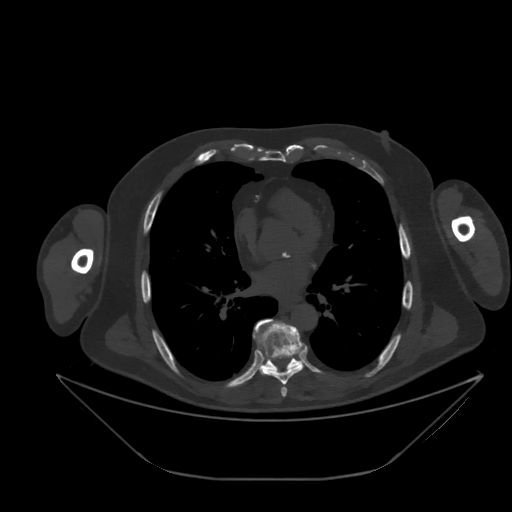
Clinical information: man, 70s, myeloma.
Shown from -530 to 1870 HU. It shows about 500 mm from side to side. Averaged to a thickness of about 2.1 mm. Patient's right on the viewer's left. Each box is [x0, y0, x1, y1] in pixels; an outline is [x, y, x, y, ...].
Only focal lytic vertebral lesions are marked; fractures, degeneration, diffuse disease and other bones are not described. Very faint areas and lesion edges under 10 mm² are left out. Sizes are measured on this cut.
Axial CT slice of the trunk, 40 keV virtual monoenergetic image; low-dose technique without contrast.
Thoracic spine.
Levels in the slice: T7, T8 and T9.
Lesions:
No focal lytic lesion is marked on this image.